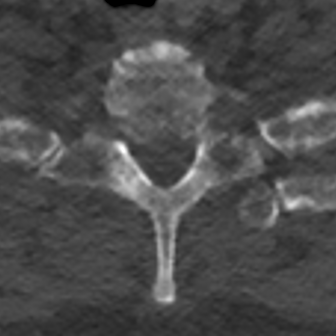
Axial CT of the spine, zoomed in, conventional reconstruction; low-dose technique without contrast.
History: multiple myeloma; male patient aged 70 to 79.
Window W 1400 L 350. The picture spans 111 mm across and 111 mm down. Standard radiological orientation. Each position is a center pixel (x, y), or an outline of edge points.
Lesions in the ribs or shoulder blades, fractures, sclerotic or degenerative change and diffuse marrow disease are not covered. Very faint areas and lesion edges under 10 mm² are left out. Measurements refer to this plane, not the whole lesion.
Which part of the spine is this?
Region: cervical and thoracic spine.
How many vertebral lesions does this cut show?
One lytic lesion.
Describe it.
- 0.7 x 0.5 cm lytic lesion, at center (227, 160).